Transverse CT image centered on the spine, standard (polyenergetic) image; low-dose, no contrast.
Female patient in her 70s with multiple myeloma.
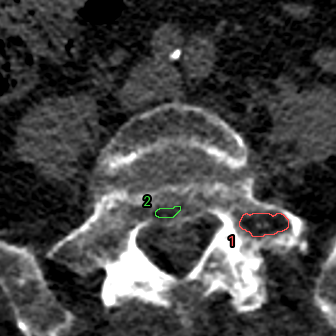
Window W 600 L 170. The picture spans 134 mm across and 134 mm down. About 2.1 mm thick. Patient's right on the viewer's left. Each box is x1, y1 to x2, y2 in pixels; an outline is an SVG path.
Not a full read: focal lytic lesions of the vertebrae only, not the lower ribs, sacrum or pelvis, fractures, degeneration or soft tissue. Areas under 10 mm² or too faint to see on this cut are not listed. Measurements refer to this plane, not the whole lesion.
Lumbar spine.
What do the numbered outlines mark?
1. Focal osteolytic lesion, 19 x 9 mm, at x1=240 y1=214 x2=287 y2=235.
2. 10 x 4 mm focal osteolytic lesion, at x1=156 y1=207 x2=179 y2=216.